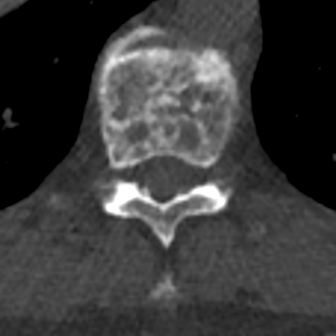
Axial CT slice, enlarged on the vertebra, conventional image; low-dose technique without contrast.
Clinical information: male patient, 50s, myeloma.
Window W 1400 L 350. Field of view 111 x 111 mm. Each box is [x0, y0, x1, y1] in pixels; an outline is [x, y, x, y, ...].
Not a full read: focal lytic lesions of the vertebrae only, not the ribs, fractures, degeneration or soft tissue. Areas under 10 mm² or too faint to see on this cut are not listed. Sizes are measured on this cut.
Thoracic spine.
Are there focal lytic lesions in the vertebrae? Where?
10 by 5 mm focal lytic lesion, at [112, 88, 126, 119]. Focal lytic lesion, 8 by 5 mm, at [125, 125, 147, 142]. Focal lytic lesion, 8 by 7 mm, at [177, 126, 197, 149]. Focal lytic lesion, 9 by 5 mm, in 2 parts (size of the first), [178, 88, 197, 113] and [204, 91, 218, 102].
In all, four focal lytic lesions on this image.